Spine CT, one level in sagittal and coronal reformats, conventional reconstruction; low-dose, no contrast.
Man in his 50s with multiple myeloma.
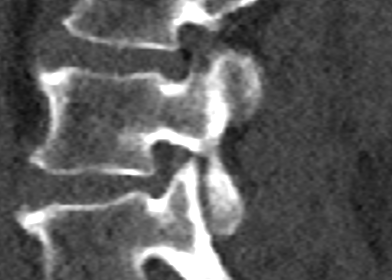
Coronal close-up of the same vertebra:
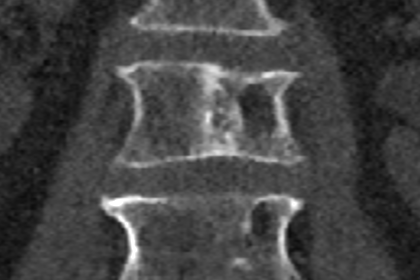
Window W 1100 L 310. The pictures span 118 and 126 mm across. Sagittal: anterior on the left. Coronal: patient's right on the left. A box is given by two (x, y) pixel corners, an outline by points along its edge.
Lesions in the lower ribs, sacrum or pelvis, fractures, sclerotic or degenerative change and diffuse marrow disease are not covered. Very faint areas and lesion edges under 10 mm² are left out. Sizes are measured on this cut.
Region: lumbar spine.
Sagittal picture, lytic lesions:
Partly shown lytic lesion, at (134, 0)-(159, 6).
14 by 5 mm lytic lesion, at (71, 103)-(89, 147).
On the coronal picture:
- 13 by 6 mm lytic lesion, outline (148, 97) (155, 98) (162, 106) (159, 114) (153, 118) (155, 140) (148, 134) (145, 122) (147, 109) (144, 103).
- 16 by 10 mm lytic lesion, at (239, 84)-(274, 135).
- 12 by 7 mm lytic lesion, at (252, 203)-(274, 243).
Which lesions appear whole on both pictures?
The lesion at (71, 103)-(89, 147) (sagittal) is the one at (144, 97)-(162, 140) (coronal): 6 mm front to back, 6 mm side to side, 13 mm tall.